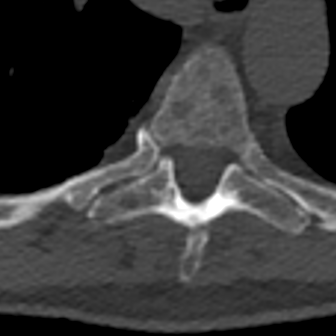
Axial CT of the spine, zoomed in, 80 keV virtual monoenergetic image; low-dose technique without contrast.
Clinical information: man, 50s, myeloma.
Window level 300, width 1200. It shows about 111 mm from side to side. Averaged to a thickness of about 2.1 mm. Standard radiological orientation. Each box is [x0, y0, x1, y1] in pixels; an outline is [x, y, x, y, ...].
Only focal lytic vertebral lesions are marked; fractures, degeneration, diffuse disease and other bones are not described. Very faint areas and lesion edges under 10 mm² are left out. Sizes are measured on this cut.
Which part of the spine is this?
The slice lies in the thoracic spine.
The slice cuts parts of T5 and T6.
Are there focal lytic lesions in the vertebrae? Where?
Osteolytic lesion, 7 mm, at [172, 102, 191, 119].
Osteolytic lesion, 7 mm, at [210, 87, 230, 104].